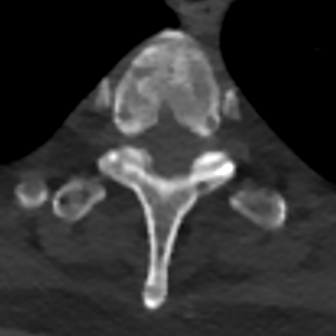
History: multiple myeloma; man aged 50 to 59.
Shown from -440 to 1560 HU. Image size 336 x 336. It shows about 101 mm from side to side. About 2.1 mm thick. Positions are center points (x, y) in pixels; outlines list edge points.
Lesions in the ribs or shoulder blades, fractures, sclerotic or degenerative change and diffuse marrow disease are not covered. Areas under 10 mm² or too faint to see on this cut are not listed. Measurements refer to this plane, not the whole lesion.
Axial CT slice, enlarged on the vertebra, virtual monoenergetic reconstruction at 40 keV; unenhanced low-dose dual-energy scan.
The slice lies in the thoracic spine.
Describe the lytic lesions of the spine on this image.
Osteolytic lesion, 0.6 x 0.3 cm, at center (144, 71).
Osteolytic lesion, 0.7 x 0.5 cm, at center (166, 111).